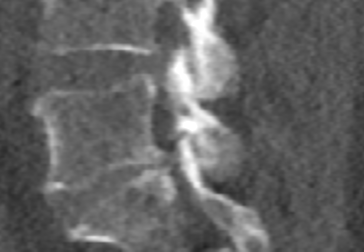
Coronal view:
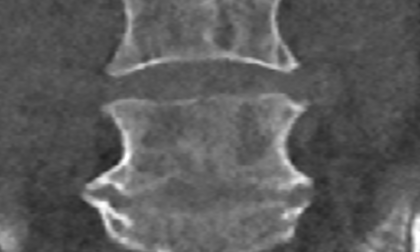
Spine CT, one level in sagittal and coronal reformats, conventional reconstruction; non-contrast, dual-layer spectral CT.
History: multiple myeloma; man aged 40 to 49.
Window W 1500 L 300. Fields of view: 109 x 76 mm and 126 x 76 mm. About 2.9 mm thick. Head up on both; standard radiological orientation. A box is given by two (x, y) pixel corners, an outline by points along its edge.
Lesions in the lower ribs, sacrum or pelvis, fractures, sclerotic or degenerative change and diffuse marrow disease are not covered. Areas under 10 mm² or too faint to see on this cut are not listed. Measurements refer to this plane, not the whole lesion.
Region: lumbar spine.
The pictures are centered on L5. Also in view: L4.
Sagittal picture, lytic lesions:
- 12 x 10 mm lytic lesion, outline (116, 92) (123, 92) (125, 101) (133, 109) (127, 126) (114, 131) (101, 121) (102, 115) (96, 105) (100, 104) (107, 94).
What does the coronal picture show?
- 12 x 5 mm lytic lesion, outline (220, 10) (225, 11) (234, 30) (231, 46) (228, 48) (216, 42) (217, 28) (223, 20).
- Partly shown lytic lesion, outline (241, 0) (254, 0) (257, 6) (267, 7) (267, 31) (260, 38) (252, 37) (249, 31) (249, 16) (252, 9).
- 15 x 11 mm lytic lesion, outline (174, 106) (179, 108) (183, 118) (184, 135) (172, 140) (158, 141) (152, 146) (143, 143) (142, 138) (151, 127) (151, 117) (157, 113) (155, 108) (166, 109).
- 7 x 4 mm lytic lesion, at (242, 104)-(254, 126).
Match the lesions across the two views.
The lesion at (96, 92)-(133, 131) (sagittal) is the one at (142, 106)-(185, 146) (coronal): 11 mm front to back, 13 mm side to side, 12 mm tall.